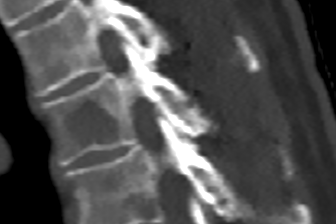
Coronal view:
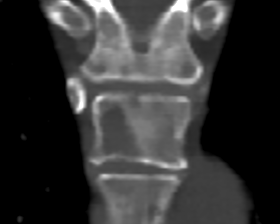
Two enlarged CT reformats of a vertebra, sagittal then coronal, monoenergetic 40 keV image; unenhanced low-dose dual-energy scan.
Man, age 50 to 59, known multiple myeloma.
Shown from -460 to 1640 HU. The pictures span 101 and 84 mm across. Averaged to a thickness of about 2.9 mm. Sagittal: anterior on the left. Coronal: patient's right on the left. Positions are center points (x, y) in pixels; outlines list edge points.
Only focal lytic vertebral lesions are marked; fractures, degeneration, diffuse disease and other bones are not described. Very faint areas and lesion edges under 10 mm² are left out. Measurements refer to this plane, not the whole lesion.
Region: thoracic spine.
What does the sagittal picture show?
[{"label": "osteolytic lesion", "size": "7 by 5 mm", "location": "center (55, 71)"},
{"label": "osteolytic lesion", "size": "18 by 14 mm", "location": "center (91, 123)"},
{"label": "osteolytic lesion", "size": "10 by 5 mm", "location": "seen as 2 separate areas, of which the first was measured, outline (139, 193) (155, 209) (153, 217) (145, 217) (136, 207) (126, 202) (130, 195) and center (111, 180)"}]
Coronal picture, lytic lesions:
[{"label": "osteolytic lesion", "size": "5 by 4 mm", "location": "center (188, 69)"},
{"label": "osteolytic lesion", "size": "16 by 10 mm", "location": "center (118, 130)"}]
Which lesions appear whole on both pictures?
Sagittal center (91, 123) matches coronal center (118, 130); AP 16 mm, transverse 12 mm, craniocaudal 15 mm.